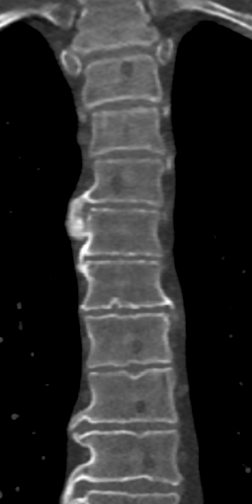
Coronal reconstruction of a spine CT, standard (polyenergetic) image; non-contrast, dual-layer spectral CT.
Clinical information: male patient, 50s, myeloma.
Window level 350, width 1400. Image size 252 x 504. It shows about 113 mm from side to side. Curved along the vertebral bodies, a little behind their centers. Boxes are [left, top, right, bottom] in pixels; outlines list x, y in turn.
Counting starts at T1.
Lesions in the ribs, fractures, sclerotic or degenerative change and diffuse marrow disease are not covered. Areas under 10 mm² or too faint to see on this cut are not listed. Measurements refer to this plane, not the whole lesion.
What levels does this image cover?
Levels shown: T1 to T10.
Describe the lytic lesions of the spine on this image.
- 7 x 6 mm focal osteolytic lesion, at [121, 62, 133, 76].
- 8 x 6 mm focal osteolytic lesion, at [110, 177, 122, 194].
- 6 x 5 mm focal osteolytic lesion, at [132, 340, 142, 353].
- 6 x 4 mm focal osteolytic lesion, at [136, 401, 144, 412].
- 6 x 2 mm focal osteolytic lesion, at [160, 375, 165, 387].
- 6 x 3 mm focal osteolytic lesion, at [120, 465, 130, 473].
- 7 x 5 mm focal osteolytic lesion, at [143, 454, 155, 469].